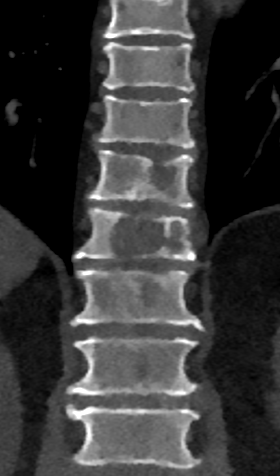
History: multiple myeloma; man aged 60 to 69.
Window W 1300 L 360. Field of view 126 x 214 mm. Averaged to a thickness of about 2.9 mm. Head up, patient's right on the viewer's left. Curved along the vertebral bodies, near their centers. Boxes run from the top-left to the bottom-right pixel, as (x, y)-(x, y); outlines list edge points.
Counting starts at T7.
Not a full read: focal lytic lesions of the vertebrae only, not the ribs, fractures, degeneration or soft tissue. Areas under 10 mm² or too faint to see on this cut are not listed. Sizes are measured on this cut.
Coronal reconstruction of a spine CT, 40 keV virtual monoenergetic image; low-dose, no contrast.
Vertebrae in view: T7 to L2.
Recorded lesions:
- 7 mm lytic lesion, at (175, 51)-(184, 66).
- 19 mm lytic lesion, at (149, 162)-(177, 197).
- 33 mm lytic lesion, outline (131, 215) (135, 216) (135, 220) (151, 220) (162, 224) (166, 238) (174, 234) (171, 223) (177, 222) (180, 227) (178, 239) (182, 247) (170, 249) (161, 246) (150, 253) (116, 256) (110, 243) (114, 232) (112, 227) (119, 219).
- 10 mm lytic lesion, at (142, 285)-(152, 306).
- 9 mm lytic lesion, at (132, 365)-(147, 378).